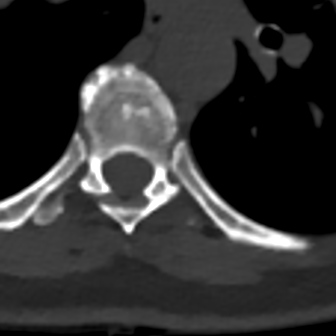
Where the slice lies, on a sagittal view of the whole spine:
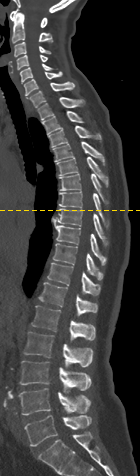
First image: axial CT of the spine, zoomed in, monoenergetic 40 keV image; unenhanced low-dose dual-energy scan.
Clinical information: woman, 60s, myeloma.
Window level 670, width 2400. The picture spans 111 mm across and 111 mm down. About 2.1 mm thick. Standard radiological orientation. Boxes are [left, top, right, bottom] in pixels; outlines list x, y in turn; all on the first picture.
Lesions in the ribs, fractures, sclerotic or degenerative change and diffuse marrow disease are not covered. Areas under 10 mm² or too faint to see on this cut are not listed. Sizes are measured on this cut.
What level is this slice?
The slice cuts parts of T7 and T8.
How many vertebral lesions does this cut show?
No lytic lesion is recorded on this cut.